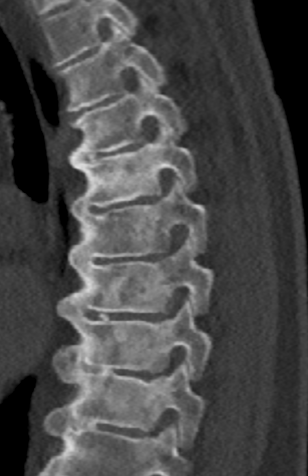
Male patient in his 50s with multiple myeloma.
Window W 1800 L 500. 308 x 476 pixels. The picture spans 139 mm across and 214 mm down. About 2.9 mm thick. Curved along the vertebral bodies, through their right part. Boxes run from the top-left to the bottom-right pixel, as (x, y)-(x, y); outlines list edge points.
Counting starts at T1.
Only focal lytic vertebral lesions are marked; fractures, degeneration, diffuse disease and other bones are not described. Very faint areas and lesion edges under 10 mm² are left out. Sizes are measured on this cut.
Sagittal CT reformat of the spine, conventional reconstruction; non-contrast, dual-layer spectral CT.
Vertebrae in view: T1 to T10.
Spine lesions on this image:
0.6 x 0.4 cm focal lytic lesion, at (77, 19)-(86, 31).
0.7 x 0.5 cm focal lytic lesion, at (105, 51)-(116, 66).